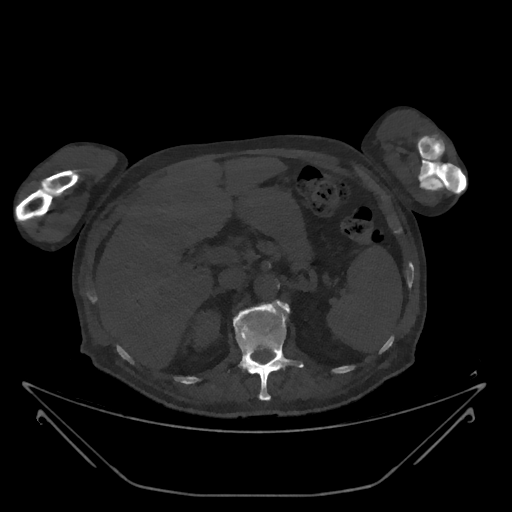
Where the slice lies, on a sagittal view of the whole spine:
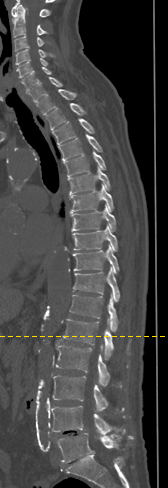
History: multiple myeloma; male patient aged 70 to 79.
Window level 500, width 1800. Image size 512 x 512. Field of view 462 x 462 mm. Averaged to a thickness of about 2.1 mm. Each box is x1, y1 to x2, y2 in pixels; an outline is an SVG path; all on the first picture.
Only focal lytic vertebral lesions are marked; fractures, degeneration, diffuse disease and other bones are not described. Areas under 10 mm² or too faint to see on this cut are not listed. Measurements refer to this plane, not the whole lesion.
First image: axial CT slice of the trunk, 40 keV virtual monoenergetic image; low-dose technique without contrast.
This is L1.
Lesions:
No lytic lesion was outlined on this cut.